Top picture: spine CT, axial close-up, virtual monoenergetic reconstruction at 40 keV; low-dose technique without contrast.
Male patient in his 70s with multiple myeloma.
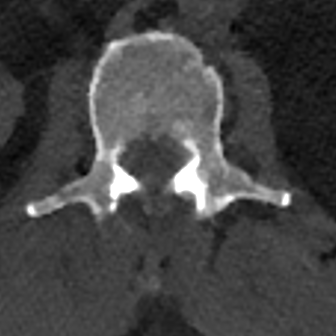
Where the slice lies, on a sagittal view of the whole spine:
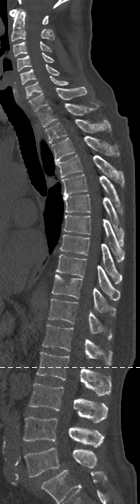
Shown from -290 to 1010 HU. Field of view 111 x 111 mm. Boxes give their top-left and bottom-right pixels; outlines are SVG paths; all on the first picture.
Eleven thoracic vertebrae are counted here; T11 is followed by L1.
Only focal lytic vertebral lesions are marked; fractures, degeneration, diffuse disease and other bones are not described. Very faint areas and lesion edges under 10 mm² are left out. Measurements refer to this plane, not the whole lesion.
This is L2.
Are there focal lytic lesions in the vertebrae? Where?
No lytic lesion was outlined on this cut.